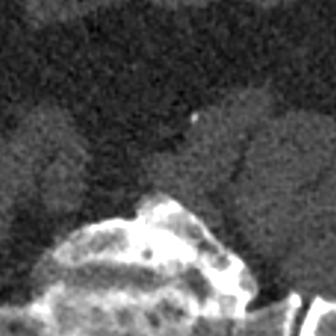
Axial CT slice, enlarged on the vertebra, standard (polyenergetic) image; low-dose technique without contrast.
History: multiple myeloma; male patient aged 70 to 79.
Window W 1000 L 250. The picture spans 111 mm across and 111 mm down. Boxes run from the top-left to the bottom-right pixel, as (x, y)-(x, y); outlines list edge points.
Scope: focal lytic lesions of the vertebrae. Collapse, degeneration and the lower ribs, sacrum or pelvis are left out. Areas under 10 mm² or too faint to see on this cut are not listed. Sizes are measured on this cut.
The slice lies in the lumbar spine.
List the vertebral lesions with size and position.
No lytic lesion is recorded on this cut.